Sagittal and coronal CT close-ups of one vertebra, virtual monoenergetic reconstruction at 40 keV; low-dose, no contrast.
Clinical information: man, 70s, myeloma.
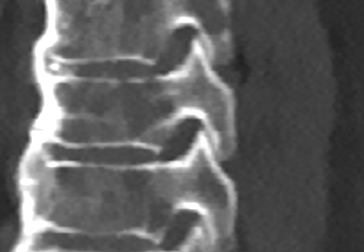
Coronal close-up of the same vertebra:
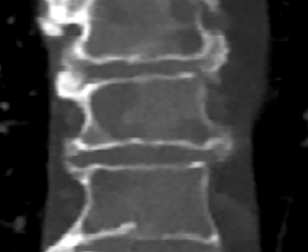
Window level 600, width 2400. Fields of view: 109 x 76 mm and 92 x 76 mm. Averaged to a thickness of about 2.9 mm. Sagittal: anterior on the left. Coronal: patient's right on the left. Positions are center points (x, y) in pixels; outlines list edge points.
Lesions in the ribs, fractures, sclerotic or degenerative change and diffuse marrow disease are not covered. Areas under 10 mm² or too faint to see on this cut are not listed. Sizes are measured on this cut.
Thoracic spine.
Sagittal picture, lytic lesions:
- Lytic lesion, partly visible, at center (80, 16).
- Lytic lesion, partly visible, at center (138, 11).
- Lytic lesion, 7 by 4 mm, at center (99, 109).
- Lytic lesion, 18 by 16 mm, at center (146, 107).
- Lytic lesion, 9 by 6 mm, seen as 2 separate areas, of which the first was measured, center (134, 184) and center (159, 216).
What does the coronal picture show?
Lytic lesion, partly visible, at center (110, 11).
Lytic lesion, partly visible, at center (185, 26).
Lytic lesion, 18 by 13 mm, at center (113, 109).
Lytic lesion, 10 by 6 mm, at center (192, 132).
Lytic lesion, 12 by 9 mm, at center (107, 188).
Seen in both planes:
Sagittal center (146, 107) matches coronal center (113, 109); AP 17 mm, transverse 14 mm, craniocaudal 18 mm.